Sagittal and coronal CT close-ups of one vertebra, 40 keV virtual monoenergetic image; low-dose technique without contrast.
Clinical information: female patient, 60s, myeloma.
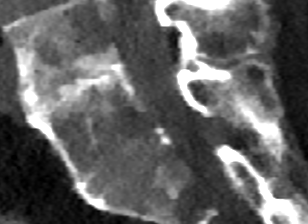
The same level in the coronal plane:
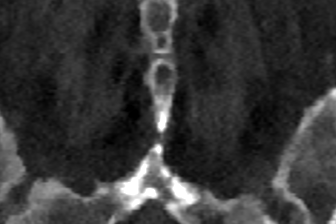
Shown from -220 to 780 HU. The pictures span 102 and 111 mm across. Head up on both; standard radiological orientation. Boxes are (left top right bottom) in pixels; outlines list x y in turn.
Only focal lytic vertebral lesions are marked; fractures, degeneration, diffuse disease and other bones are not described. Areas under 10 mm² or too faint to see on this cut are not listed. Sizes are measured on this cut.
Region: lumbar spine.
The pictures are centered on L5. Also in view: L4.
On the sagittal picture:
Partly shown osteolytic lesion, at (64 0 113 53). 8 x 6 mm osteolytic lesion, at (242 5 260 28). 12 x 7 mm osteolytic lesion, at (118 106 150 134). Osteolytic lesion, 7 x 5 mm, at (247 65 263 83).
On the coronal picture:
9 x 6 mm osteolytic lesion, at (149 3 168 30). 6 x 5 mm osteolytic lesion, at (155 65 171 83).
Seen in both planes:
The lesion at (242 5 260 28) (sagittal) is the one at (149 3 168 30) (coronal): 6 mm front to back, 6 mm side to side, 9 mm tall.
Sagittal (247 65 263 83) matches coronal (155 65 171 83); AP 5 mm, transverse 5 mm, craniocaudal 6 mm.